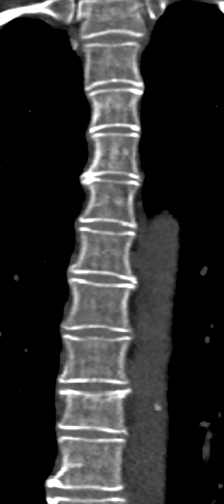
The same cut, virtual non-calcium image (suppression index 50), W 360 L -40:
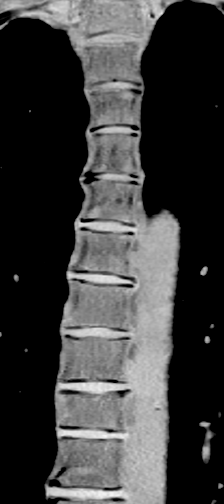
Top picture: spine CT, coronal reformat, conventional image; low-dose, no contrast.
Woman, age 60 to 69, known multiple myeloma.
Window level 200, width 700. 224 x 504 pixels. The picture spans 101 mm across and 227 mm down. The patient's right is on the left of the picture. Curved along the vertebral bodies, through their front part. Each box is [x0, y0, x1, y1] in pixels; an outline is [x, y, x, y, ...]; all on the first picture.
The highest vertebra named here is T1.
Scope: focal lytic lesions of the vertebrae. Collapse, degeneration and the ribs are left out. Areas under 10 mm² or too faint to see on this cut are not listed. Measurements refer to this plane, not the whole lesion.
The image shows T1 to T11.
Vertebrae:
T1: [77, 0, 145, 37]; T2: [84, 42, 142, 88]; T3: [90, 89, 141, 131]; T4: [85, 133, 138, 177]; T5: [79, 177, 138, 226]; T6: [70, 227, 134, 280]; T7: [64, 278, 132, 330]; T8: [59, 335, 130, 384]; T9: [57, 389, 129, 431]; T10: [46, 436, 123, 489]; T11: [48, 497, 125, 503]
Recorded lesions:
[{"label": "osteolytic lesion", "size": "7 x 5 mm", "location": "[92, 50, 102, 61]"},
{"label": "osteolytic lesion", "size": "7 x 4 mm", "location": "in 2 parts (size of the first), [124, 157, 132, 171] and [103, 150, 109, 160]"},
{"label": "osteolytic lesion", "size": "6 x 4 mm", "location": "[118, 185, 127, 196]"},
{"label": "osteolytic lesion", "size": "8 x 6 mm", "location": "[109, 341, 121, 354]"}]